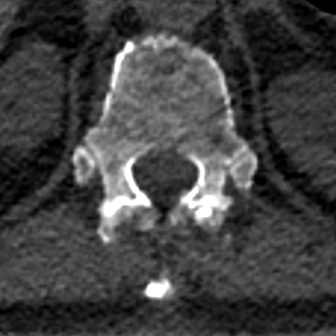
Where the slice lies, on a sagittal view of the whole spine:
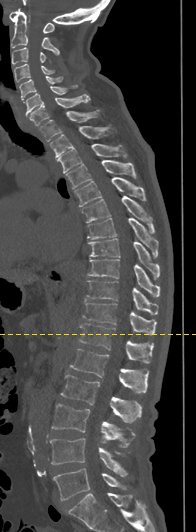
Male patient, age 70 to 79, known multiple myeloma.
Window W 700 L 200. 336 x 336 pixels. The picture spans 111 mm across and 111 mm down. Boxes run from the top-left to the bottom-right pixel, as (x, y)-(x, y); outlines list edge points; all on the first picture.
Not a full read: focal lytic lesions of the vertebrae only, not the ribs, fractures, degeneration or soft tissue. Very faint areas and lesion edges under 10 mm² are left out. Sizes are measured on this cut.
First image: transverse CT image centered on the spine, conventional image; low-dose technique without contrast.
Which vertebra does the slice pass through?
The slice cuts parts of T11 and T12.
The vertebra's cross-section is at (85, 34)-(247, 242).
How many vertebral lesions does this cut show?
One osteolytic lesion.
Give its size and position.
11 by 5 mm osteolytic lesion, at (153, 55)-(182, 74).